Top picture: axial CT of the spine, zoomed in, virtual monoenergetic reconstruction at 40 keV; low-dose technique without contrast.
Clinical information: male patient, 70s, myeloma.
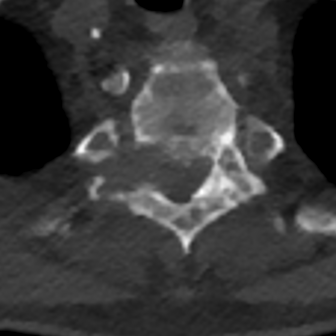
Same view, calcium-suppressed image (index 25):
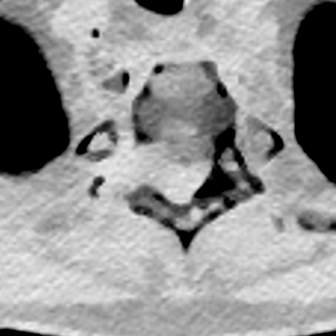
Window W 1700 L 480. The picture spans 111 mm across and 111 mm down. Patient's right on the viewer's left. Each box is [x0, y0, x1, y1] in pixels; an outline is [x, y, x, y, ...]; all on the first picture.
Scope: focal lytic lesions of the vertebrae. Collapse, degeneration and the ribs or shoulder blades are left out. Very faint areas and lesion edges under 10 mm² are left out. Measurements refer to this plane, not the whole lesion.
Thoracic spine.
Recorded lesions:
No lytic lesion is recorded on this cut.